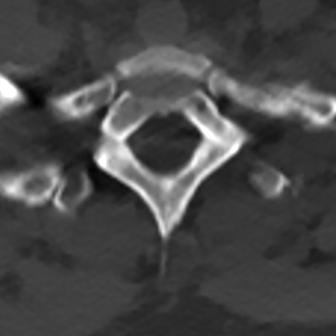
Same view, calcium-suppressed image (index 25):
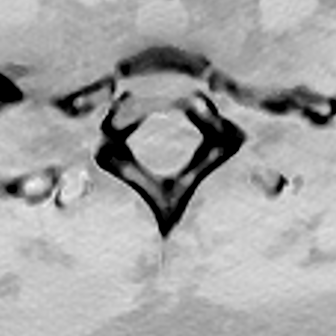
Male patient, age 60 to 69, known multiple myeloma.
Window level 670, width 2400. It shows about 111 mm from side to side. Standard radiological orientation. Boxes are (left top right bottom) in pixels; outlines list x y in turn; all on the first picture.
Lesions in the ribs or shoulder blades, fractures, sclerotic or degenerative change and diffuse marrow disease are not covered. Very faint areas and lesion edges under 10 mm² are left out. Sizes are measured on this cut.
First image: transverse CT image centered on the spine, monoenergetic 40 keV image; low-dose technique without contrast.
The slice lies in the cervical and thoracic spine.
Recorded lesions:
No lytic lesion was outlined on this cut.